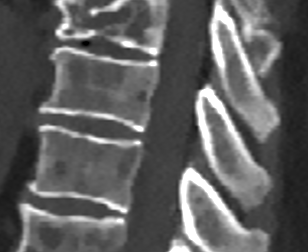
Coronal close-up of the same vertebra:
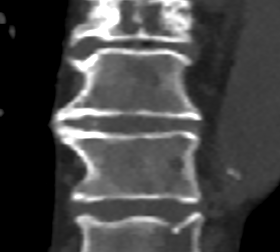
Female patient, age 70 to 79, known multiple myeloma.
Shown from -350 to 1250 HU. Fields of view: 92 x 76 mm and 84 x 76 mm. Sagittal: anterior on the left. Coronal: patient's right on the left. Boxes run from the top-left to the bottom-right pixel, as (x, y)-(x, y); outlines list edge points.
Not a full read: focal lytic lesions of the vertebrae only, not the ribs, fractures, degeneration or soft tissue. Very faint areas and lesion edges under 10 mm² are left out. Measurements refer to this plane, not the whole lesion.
Two enlarged CT reformats of a vertebra, sagittal then coronal, 40 keV virtual monoenergetic image; non-contrast, dual-layer spectral CT.
Region: thoracic spine.
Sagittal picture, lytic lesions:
Focal osteolytic lesion, partly visible, seen as 2 separate areas, (81, 0)-(152, 42) and (69, 6)-(77, 25).
Focal osteolytic lesion, 0.9 x 0.7 cm, at (98, 64)-(124, 87).
Focal osteolytic lesion, 0.9 x 0.4 cm, at (117, 151)-(133, 177).
Focal osteolytic lesion, 0.8 x 0.7 cm, at (39, 222)-(62, 249).
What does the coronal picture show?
Focal osteolytic lesion, partly visible, seen as 2 separate areas, (117, 0)-(138, 33) and outline (155, 5) (160, 14) (158, 22) (164, 25) (169, 35) (148, 30) (143, 25) (146, 7).
Focal osteolytic lesion, 1.2 x 0.6 cm, outline (134, 58) (150, 66) (160, 83) (150, 85) (141, 78) (134, 77) (127, 70) (132, 68) (127, 61).
Focal osteolytic lesion, 0.5 x 0.4 cm, at (168, 157)-(183, 171).
Focal osteolytic lesion, partly visible, at (156, 227)-(190, 251).